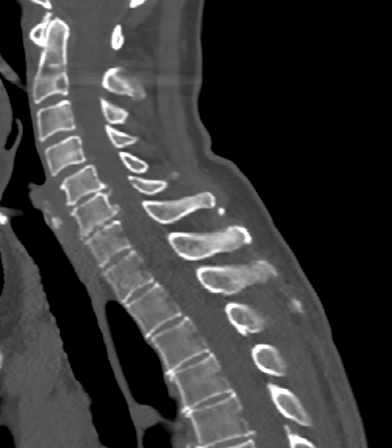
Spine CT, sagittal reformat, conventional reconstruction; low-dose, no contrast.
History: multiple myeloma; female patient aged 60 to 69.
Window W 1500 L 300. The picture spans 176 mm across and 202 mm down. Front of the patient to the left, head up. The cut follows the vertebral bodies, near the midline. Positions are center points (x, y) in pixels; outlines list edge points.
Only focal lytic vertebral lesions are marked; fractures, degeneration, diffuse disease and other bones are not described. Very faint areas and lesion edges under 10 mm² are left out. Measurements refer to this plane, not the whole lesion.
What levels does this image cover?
The image shows C1 to T6.
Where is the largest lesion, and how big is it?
Osteolytic lesion, 4 x 3 mm, at center (61, 83).